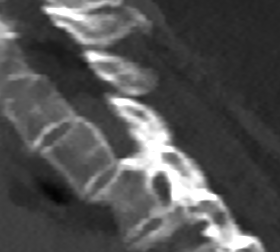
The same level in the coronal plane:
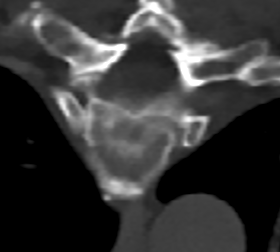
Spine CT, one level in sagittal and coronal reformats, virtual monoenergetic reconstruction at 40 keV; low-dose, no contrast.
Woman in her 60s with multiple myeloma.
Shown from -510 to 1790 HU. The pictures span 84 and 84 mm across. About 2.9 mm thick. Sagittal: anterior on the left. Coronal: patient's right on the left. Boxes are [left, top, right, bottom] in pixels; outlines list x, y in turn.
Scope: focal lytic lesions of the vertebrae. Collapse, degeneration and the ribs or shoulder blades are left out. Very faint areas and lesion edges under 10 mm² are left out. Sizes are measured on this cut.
Cervical and thoracic spine.
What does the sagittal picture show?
13 by 5 mm osteolytic lesion, outline [56, 148, 71, 151, 74, 161, 87, 165, 90, 171, 86, 175, 87, 178, 77, 179, 76, 174, 70, 173, 54, 153, 53, 150].
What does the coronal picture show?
23 by 13 mm osteolytic lesion, outline [160, 134, 167, 135, 167, 140, 159, 147, 160, 159, 134, 181, 118, 177, 105, 169, 98, 154, 92, 150, 103, 145, 115, 160, 131, 164, 150, 153, 150, 146].
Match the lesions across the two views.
The lesion at [53, 148, 90, 179] (sagittal) is the one at [92, 134, 167, 181] (coronal).